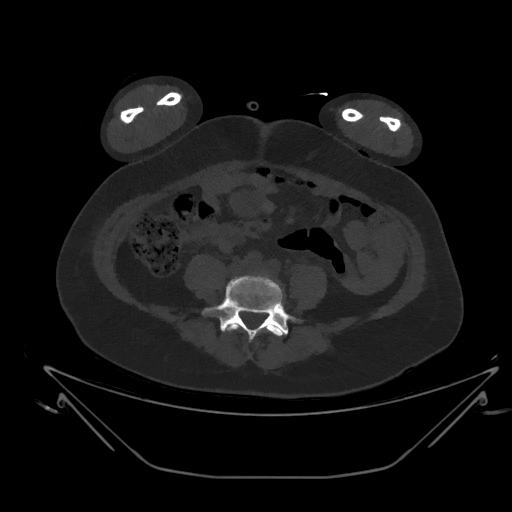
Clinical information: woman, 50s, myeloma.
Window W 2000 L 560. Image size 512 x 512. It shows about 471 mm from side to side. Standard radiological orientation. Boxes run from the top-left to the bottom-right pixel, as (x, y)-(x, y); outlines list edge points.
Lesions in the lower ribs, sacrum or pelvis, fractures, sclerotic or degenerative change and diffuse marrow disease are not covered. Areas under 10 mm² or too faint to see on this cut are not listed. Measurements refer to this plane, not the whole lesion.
Axial CT slice of the trunk, monoenergetic 40 keV image; low-dose, no contrast.
Lumbar spine.
Vertebra: (202, 276)-(301, 339).
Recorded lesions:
No lytic lesion is recorded on this cut.